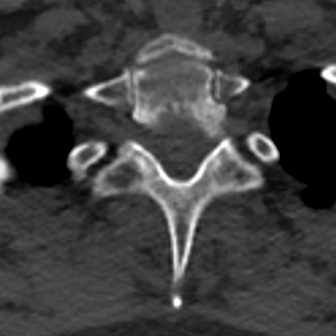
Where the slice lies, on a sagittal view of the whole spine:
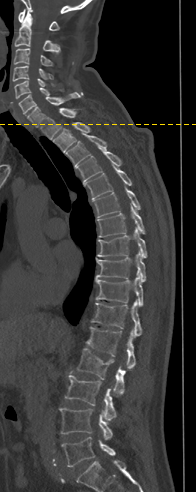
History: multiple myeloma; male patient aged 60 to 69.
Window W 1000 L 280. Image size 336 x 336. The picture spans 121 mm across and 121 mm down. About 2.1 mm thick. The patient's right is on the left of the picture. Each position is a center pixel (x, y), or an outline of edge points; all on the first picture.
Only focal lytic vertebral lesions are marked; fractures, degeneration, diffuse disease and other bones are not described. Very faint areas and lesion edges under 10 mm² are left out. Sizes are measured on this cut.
First image: spine CT, axial close-up, standard (polyenergetic) image; low-dose technique without contrast.
Levels in the slice: C7, T1 and T2.
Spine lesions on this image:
1.9 x 0.8 cm focal osteolytic lesion, at center (164, 83).
Summary: one focal osteolytic lesion.